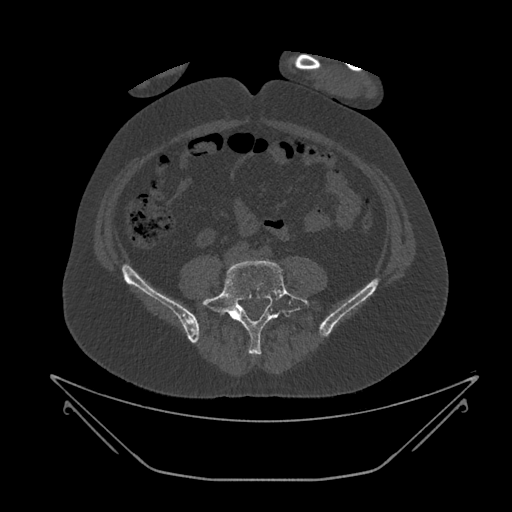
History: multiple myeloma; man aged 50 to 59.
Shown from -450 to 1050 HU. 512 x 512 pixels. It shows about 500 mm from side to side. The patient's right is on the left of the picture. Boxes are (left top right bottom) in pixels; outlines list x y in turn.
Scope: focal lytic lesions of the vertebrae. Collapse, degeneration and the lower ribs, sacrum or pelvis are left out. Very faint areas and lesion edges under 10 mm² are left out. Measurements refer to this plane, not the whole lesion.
Transverse CT image of the body, conventional image; unenhanced low-dose dual-energy scan.
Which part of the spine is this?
The slice lies in the lumbar spine.
This is L5.
Vertebra: (203 261 308 354).
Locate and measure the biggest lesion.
25 mm lytic lesion, in 2 parts (size of the first), (269 295 291 313) and (271 294 275 298).
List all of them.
- 10 mm lytic lesion, at (240 267 247 273).
- 8 mm lytic lesion, at (251 290 255 296).
- 25 mm lytic lesion, in 2 parts (size of the first), (269 295 291 313) and (271 294 275 298).